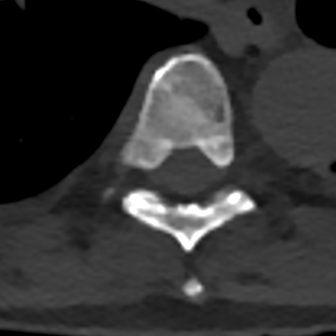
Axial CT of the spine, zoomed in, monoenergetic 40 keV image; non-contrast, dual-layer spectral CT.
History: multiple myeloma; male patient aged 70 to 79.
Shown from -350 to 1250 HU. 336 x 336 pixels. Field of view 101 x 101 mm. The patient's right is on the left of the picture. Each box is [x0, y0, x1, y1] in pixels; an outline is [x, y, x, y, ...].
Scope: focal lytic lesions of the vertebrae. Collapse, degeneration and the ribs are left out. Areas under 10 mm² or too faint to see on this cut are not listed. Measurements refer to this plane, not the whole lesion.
Thoracic spine.
This is T5.
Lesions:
4 mm lytic lesion, at [214, 107, 223, 121].
Summary: one lytic lesion.